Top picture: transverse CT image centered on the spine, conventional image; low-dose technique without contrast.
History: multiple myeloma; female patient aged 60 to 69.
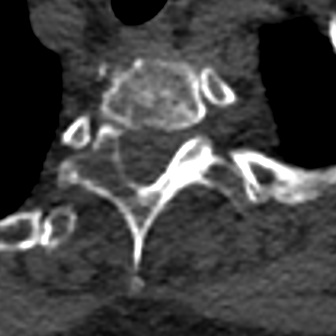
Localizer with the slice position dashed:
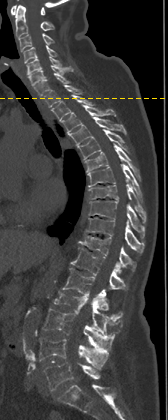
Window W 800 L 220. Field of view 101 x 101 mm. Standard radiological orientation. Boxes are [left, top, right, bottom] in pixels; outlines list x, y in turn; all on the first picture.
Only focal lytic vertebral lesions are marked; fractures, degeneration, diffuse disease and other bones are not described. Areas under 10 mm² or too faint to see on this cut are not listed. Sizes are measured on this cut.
Levels in the slice: T1, T2 and T3.
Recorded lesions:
- Osteolytic lesion, 0.8 x 0.6 cm, at [90, 161, 114, 183].